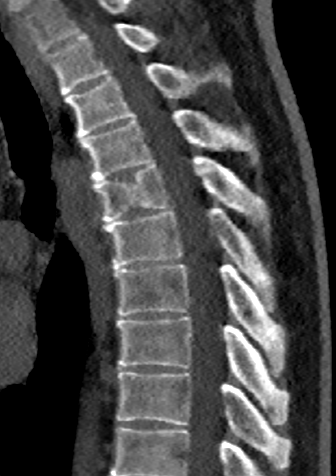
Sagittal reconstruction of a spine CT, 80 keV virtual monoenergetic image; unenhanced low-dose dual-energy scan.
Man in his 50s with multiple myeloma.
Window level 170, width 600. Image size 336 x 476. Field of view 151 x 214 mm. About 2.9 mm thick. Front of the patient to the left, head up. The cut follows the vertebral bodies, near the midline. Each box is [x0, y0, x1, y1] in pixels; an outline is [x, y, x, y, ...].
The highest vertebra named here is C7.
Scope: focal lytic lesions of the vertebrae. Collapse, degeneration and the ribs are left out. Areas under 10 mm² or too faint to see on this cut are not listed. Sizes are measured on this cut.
Levels shown: C7 to T10.
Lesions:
[{"label": "lytic lesion", "size": "13 mm", "location": "in 2 parts (size of the first), [31, 17, 47, 40] and [48, 0, 62, 17]"},
{"label": "lytic lesion", "size": "10 mm", "location": "[109, 190, 125, 210]"},
{"label": "lytic lesion", "size": "9 mm", "location": "[144, 172, 158, 191]"},
{"label": "lytic lesion", "size": "7 mm", "location": "[170, 277, 181, 292]"},
{"label": "lytic lesion", "size": "12 mm", "location": "[226, 397, 244, 418]"}]